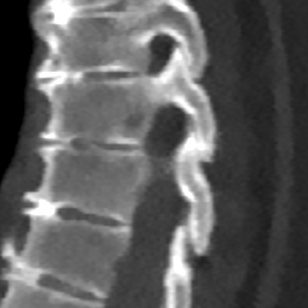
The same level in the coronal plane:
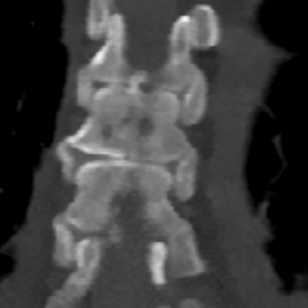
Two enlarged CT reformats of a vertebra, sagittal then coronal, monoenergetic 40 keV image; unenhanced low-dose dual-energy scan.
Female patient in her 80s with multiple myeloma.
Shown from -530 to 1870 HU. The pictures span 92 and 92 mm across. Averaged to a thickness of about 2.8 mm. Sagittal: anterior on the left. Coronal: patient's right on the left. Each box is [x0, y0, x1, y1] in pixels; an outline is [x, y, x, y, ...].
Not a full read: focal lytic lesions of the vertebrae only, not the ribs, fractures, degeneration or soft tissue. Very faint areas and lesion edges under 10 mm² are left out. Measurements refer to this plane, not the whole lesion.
Region: thoracic spine.
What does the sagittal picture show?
[{"label": "lytic lesion", "size": "0.6 x 0.5 cm", "location": "[123, 114, 141, 129]"}]
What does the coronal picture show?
[{"label": "lytic lesion", "size": "0.5 x 0.3 cm", "location": "[102, 124, 111, 139]"}]
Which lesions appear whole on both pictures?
Sagittal [123, 114, 141, 129] matches coronal [102, 124, 111, 139]; AP 6 mm, transverse 3 mm, craniocaudal 5 mm.